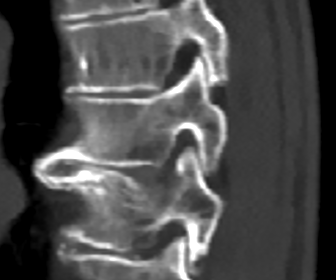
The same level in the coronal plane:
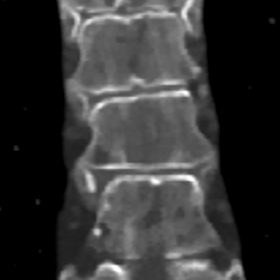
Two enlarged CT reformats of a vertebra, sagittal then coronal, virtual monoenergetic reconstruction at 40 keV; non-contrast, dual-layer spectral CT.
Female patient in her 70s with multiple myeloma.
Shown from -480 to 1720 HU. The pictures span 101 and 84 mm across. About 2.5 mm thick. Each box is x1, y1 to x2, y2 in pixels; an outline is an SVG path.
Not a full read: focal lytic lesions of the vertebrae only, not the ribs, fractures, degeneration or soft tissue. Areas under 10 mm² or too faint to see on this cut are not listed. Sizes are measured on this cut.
Region: thoracic spine.
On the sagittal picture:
Focal lytic lesion, 4 x 3 mm, at x1=156 y1=57 x2=166 y2=70.
Focal lytic lesion, 10 x 5 mm, at x1=129 y1=145 x2=160 y2=160.
Focal lytic lesion, 10 x 5 mm, at x1=132 y1=219 x2=152 y2=244.
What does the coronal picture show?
Focal lytic lesion, 5 x 4 mm, at x1=94 y1=149 x2=107 y2=164.
Focal lytic lesion, 5 x 3 mm, at x1=99 y1=222 x2=109 y2=238.
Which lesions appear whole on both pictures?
The lesion at x1=129 y1=145 x2=160 y2=160 (sagittal) is the one at x1=94 y1=149 x2=107 y2=164 (coronal): 9 mm front to back, 4 mm side to side, 5 mm tall.
The lesion at x1=132 y1=219 x2=152 y2=244 (sagittal) is the one at x1=99 y1=222 x2=109 y2=238 (coronal): 6 mm front to back, 3 mm side to side, 8 mm tall.